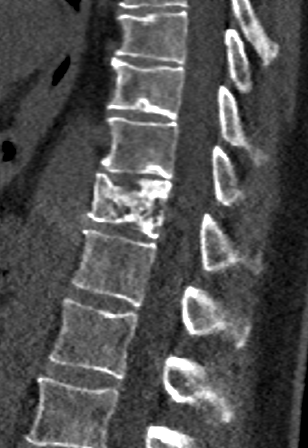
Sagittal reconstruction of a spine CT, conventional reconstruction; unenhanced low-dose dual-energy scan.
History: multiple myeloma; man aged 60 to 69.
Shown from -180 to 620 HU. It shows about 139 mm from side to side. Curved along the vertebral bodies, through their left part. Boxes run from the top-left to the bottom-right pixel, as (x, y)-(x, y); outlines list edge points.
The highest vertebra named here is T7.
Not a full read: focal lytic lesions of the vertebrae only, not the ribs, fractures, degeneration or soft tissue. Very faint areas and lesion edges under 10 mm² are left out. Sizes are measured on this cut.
Vertebrae in view: T7 to L2.
Vertebrae:
T7: (120, 0)-(277, 60)
T8: (118, 11)-(250, 90)
T9: (109, 59)-(247, 146)
T10: (103, 118)-(240, 205)
T11: (88, 173)-(236, 270)
T12: (72, 230)-(249, 347)
L1: (48, 300)-(234, 421)
L2: (27, 377)-(186, 447)
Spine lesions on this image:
| Label | Size on this cut | Position |
|---|---|---|
| focal osteolytic lesion | 0.6 x 0.3 cm | (118, 208)-(130, 215) |
| focal osteolytic lesion | 0.8 x 0.6 cm | (94, 408)-(106, 424) |